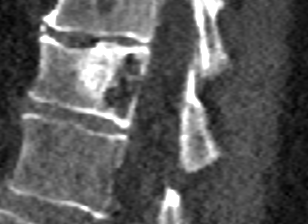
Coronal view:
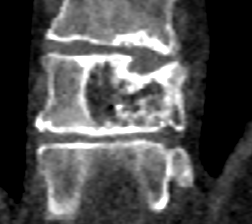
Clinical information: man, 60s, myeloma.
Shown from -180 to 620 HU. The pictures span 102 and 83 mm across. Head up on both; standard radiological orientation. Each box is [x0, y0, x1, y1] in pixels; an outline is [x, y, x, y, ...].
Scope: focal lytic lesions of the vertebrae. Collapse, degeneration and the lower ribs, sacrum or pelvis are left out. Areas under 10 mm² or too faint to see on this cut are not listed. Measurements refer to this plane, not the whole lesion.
Spine CT, one level in sagittal and coronal reformats, conventional image; low-dose, no contrast.
Thoracic and lumbar spine.
Centered on T11. Neighbors in view: T10, T12 and L1.
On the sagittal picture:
Partly shown focal lytic lesion, at [96, 0, 110, 14].
21 x 9 mm focal lytic lesion, outline [129, 54, 137, 60, 137, 73, 128, 74, 125, 77, 133, 94, 125, 109, 125, 115, 121, 116, 116, 106, 108, 104, 105, 94, 120, 84, 117, 70, 123, 66].
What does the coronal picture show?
- 20 x 11 mm focal lytic lesion, in 2 parts (size of the first), [87, 65, 119, 124] and [123, 85, 159, 108].
- 5 x 3 mm focal lytic lesion, at [149, 181, 160, 191].